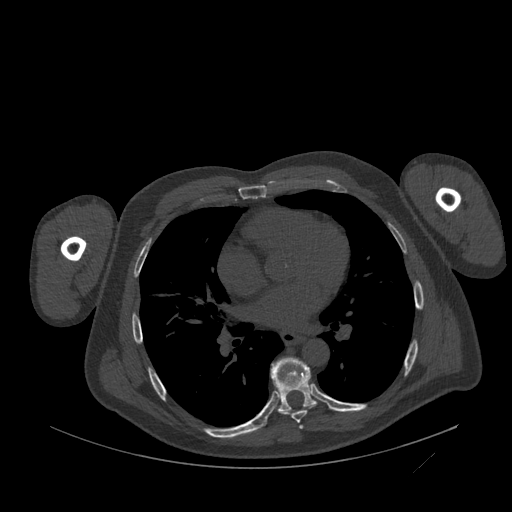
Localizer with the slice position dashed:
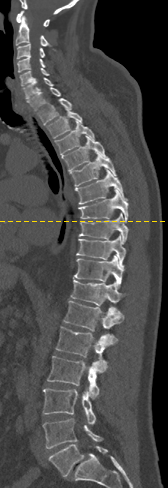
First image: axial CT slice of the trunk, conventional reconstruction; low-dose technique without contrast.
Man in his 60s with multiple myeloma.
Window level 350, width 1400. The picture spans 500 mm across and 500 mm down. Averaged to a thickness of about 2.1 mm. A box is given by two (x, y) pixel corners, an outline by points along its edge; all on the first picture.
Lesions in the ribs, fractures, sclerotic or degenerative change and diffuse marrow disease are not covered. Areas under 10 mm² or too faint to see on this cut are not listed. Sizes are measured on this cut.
The slice cuts parts of T7 and T8.
T8 lies at (271, 358)-(316, 411).
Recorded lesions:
No lytic lesion is recorded on this cut.